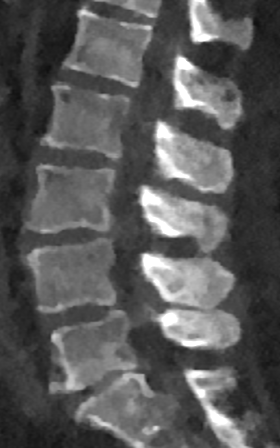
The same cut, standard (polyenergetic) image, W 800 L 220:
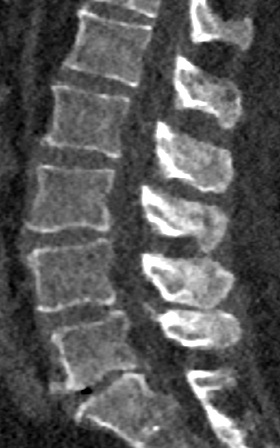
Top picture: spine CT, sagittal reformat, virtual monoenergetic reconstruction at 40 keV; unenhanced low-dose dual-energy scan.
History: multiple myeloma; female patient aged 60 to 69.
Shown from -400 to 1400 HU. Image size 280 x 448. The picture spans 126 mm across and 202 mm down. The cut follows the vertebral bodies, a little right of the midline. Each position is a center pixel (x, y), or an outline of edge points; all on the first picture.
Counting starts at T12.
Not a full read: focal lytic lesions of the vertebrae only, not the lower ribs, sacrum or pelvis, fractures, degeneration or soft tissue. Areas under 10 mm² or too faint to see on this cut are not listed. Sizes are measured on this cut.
The image shows T12 to L5.
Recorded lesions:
Osteolytic lesion, 0.5 x 0.5 cm, at center (229, 95). Osteolytic lesion, 0.6 x 0.5 cm, at center (65, 98).
Total: two osteolytic lesions.